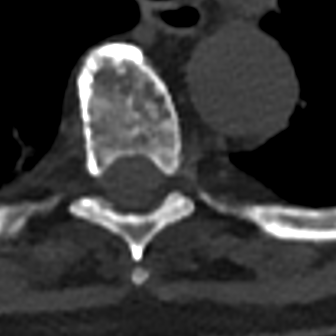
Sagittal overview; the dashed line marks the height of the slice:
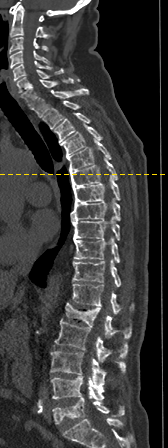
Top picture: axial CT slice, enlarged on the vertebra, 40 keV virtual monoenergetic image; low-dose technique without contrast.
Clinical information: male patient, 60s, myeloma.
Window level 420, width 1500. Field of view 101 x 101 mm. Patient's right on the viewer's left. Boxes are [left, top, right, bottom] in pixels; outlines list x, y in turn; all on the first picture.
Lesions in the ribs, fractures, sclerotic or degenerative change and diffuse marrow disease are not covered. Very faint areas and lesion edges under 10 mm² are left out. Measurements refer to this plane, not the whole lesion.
This is T6.
The vertebra's cross-section is at [70, 43, 193, 259].
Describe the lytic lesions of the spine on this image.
| Label | Size on this cut | Position |
|---|---|---|
| focal osteolytic lesion | 1.3 x 0.7 cm | [94, 69, 134, 94] |